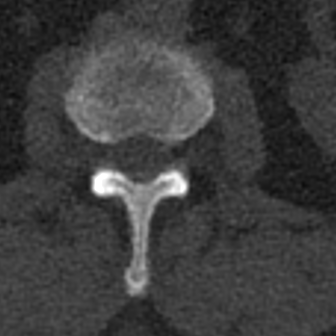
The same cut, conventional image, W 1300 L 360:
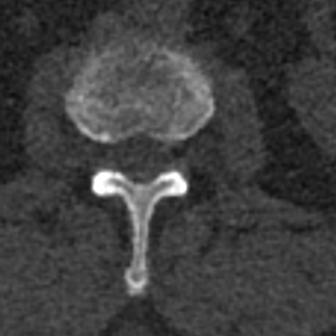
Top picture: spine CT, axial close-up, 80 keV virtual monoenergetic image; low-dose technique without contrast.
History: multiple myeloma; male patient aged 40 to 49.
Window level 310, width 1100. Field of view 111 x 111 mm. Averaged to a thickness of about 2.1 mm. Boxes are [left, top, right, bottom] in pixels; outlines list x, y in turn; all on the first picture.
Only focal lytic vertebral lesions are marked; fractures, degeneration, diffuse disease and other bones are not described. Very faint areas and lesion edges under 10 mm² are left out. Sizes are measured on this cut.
Region: lumbar spine.
Recorded lesions:
No focal lytic lesion is marked on this image.